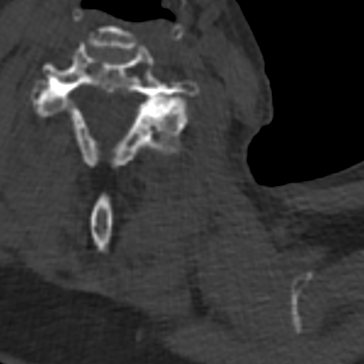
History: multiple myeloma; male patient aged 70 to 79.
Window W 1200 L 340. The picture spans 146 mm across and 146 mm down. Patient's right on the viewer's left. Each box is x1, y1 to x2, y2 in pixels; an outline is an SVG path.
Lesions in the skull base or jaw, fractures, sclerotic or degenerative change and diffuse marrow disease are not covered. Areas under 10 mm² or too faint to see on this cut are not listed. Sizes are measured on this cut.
Spine CT, axial close-up, conventional image; low-dose technique without contrast.
Cervical spine.
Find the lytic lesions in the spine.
[{"label": "osteolytic lesion", "size": "8 mm", "location": "x1=127 y1=63 x2=147 y2=78"}]